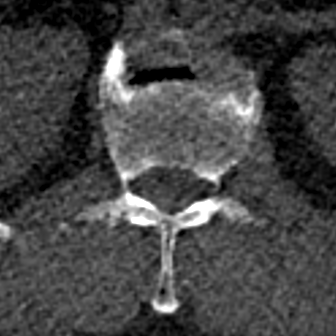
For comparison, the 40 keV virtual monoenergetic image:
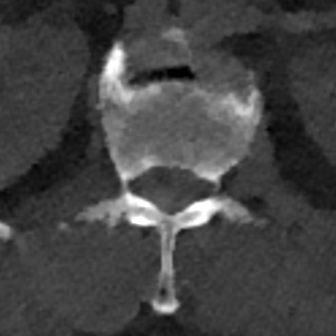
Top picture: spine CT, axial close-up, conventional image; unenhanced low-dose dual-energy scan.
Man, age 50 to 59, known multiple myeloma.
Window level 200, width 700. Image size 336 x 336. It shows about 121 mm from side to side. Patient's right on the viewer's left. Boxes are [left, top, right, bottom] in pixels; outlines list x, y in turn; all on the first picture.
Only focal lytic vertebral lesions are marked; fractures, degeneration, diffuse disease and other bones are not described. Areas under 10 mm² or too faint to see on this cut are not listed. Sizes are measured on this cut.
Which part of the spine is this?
Region: lumbar spine.
The vertebra's cross-section is at [86, 44, 258, 312].
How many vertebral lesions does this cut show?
No lytic lesion is recorded on this cut.